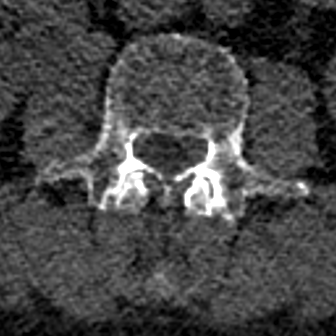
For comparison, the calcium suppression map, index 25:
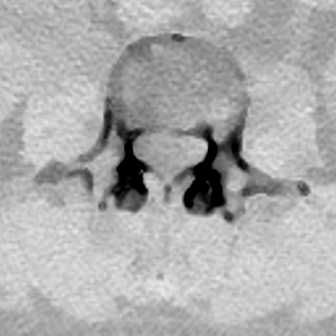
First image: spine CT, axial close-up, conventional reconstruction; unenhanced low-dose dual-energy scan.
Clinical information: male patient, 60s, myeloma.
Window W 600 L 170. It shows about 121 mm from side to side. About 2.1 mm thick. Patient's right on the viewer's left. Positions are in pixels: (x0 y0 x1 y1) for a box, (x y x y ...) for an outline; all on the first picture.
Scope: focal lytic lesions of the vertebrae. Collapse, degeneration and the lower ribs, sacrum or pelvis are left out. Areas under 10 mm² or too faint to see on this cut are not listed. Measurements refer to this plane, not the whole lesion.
Region: lumbar spine.
Recorded lesions:
7 x 3 mm focal lytic lesion, at (125 86 134 103). Focal lytic lesion, 7 x 4 mm, at (151 44 163 59).
In all, two focal lytic lesions on this image.